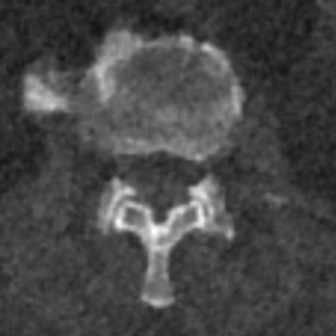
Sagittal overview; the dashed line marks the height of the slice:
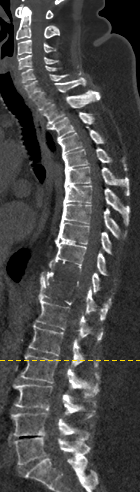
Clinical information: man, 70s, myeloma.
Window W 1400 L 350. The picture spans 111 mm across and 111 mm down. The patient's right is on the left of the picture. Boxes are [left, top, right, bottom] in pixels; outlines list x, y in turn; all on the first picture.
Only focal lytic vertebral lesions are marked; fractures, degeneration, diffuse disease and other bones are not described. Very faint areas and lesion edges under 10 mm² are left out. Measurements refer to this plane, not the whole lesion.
First image: transverse CT image centered on the spine, conventional reconstruction; non-contrast, dual-layer spectral CT.
Levels in the slice: L1 and L2.
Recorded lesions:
No focal lytic lesion is marked on this image.